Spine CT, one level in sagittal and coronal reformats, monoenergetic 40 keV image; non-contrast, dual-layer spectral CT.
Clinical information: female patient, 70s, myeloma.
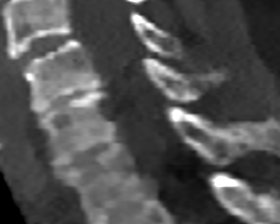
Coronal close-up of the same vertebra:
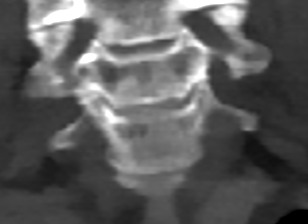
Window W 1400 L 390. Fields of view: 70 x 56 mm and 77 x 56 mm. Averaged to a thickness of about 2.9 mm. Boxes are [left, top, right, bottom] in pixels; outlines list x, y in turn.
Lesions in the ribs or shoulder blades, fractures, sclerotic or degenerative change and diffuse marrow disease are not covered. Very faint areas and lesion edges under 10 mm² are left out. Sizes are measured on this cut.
Cervical and thoracic spine.
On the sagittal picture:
- Lytic lesion, 0.5 x 0.3 cm, at [51, 114, 68, 127].
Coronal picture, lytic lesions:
- Lytic lesion, 0.5 x 0.4 cm, at [102, 67, 119, 81].
- Lytic lesion, 0.7 x 0.3 cm, at [120, 123, 147, 137].
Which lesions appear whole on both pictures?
The lesion at [51, 114, 68, 127] (sagittal) is the one at [120, 123, 147, 137] (coronal): 4 mm front to back, 7 mm side to side, 4 mm tall.